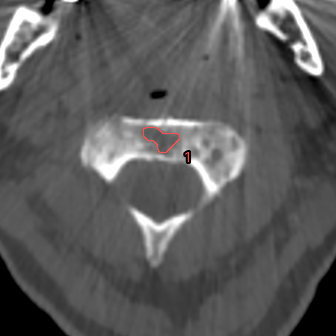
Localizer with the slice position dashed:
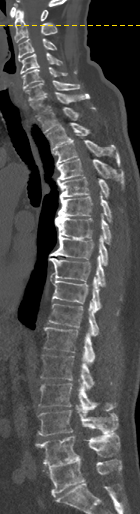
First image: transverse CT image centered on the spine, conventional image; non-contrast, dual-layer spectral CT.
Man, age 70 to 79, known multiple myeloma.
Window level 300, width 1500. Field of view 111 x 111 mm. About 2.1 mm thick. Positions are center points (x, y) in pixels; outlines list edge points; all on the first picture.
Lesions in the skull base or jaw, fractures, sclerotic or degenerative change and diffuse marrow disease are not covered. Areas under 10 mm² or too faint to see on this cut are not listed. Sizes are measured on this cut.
This is C2.
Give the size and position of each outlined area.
1. Focal lytic lesion, 1.2 x 0.7 cm, outline (146, 128) (155, 128) (162, 134) (176, 134) (178, 138) (165, 151) (160, 151) (158, 144) (144, 135); attenuation near 90 HU.